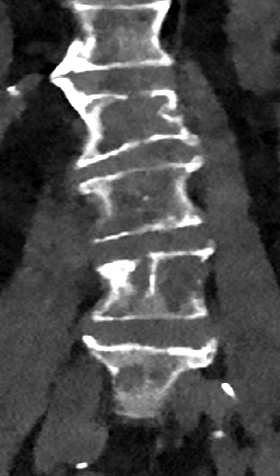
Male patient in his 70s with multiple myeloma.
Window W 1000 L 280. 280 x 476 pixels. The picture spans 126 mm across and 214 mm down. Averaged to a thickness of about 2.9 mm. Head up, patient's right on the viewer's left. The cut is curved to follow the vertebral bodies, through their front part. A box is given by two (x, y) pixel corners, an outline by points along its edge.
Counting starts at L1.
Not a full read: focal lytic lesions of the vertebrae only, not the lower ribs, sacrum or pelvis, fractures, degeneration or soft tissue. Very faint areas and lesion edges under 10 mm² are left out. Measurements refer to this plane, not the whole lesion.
Coronal reconstruction of a spine CT, monoenergetic 40 keV image; non-contrast, dual-layer spectral CT.
Levels shown: L1 to L5.
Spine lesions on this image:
[{"label": "osteolytic lesion", "size": "38 mm", "location": "outline (129, 96) (146, 99) (163, 97) (164, 102) (156, 114) (164, 119) (168, 127) (177, 128) (172, 132) (154, 132) (142, 138) (127, 138) (119, 147) (100, 152) (96, 145) (102, 139) (102, 108) (116, 100) (127, 100)"},
{"label": "osteolytic lesion", "size": "36 mm", "location": "outline (164, 175) (169, 179) (169, 196) (164, 210) (159, 208) (157, 210) (160, 213) (151, 222) (142, 223) (132, 230) (112, 233) (116, 214) (109, 196) (113, 192) (125, 192) (133, 196) (142, 196) (142, 199) (147, 201) (151, 198) (143, 193) (144, 190) (154, 188) (152, 179)"},
{"label": "osteolytic lesion", "size": "17 mm", "location": "(130, 260)-(149, 295)"},
{"label": "osteolytic lesion", "size": "28 mm", "location": "outline (178, 256) (198, 256) (201, 266) (195, 274) (195, 289) (189, 291) (186, 300) (179, 305) (179, 309) (172, 312) (167, 308) (167, 302) (157, 285) (157, 270) (161, 262)"},
{"label": "osteolytic lesion", "size": "13 mm", "location": "(117, 364)-(142, 388)"},
{"label": "osteolytic lesion", "size": "8 mm", "location": "(150, 366)-(164, 378)"}]